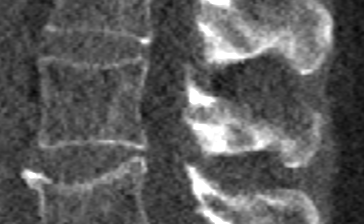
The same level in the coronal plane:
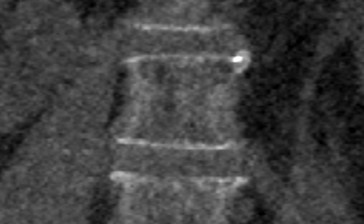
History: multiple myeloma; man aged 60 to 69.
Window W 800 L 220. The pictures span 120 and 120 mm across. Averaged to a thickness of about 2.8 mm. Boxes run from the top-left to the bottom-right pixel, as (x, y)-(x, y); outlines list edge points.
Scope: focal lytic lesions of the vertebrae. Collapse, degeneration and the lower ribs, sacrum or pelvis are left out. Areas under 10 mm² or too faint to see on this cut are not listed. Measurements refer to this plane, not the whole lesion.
Spine CT, one level in sagittal and coronal reformats, conventional reconstruction; low-dose technique without contrast.
Region: lumbar spine.
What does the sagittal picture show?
[{"label": "focal osteolytic lesion", "size": "6 mm", "location": "(47, 66)-(62, 79)"},
{"label": "focal osteolytic lesion", "size": "partly shown", "location": "outline (121, 188) (128, 188) (127, 192) (135, 197) (137, 206) (135, 221) (98, 223) (96, 217) (111, 215) (118, 202) (116, 195)", "density": "mean about 20 HU"}]
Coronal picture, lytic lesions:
[{"label": "focal osteolytic lesion", "size": "6 mm", "location": "(155, 66)-(169, 77)"}]
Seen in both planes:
Sagittal (47, 66)-(62, 79) matches coronal (155, 66)-(169, 77); AP 5 mm, transverse 5 mm, craniocaudal 4 mm.